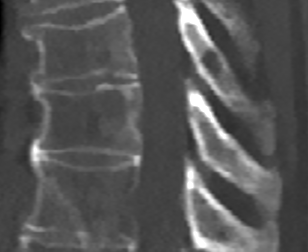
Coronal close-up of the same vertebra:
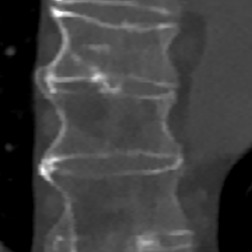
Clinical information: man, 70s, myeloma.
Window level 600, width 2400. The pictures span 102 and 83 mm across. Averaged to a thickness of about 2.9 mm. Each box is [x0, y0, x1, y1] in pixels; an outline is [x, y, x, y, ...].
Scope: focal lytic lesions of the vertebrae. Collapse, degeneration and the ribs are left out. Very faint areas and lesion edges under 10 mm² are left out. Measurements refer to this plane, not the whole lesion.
Two enlarged CT reformats of a vertebra, sagittal then coronal, monoenergetic 40 keV image; non-contrast, dual-layer spectral CT.
Thoracic spine.
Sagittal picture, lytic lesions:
Lytic lesion, 14 mm, outline [72, 36, 82, 39, 83, 50, 86, 54, 64, 66, 57, 54, 49, 48, 51, 44, 45, 40, 54, 37, 58, 42, 62, 42, 62, 46, 67, 51, 70, 48, 69, 39]. Lytic lesion, 9 mm, at [87, 111, 98, 138].
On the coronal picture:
Lytic lesion, 23 mm, in 2 parts (size of the first), [71, 180, 129, 234] and [65, 99, 108, 138]. Lytic lesion, 9 mm, at [121, 115, 143, 141]. 12 mm lytic lesion, at [139, 176, 160, 211]. Partly shown lytic lesion, at [77, 241, 105, 251].
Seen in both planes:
Sagittal [87, 111, 98, 138] matches coronal [121, 115, 143, 141]; AP 4 mm, transverse 7 mm, craniocaudal 9 mm.